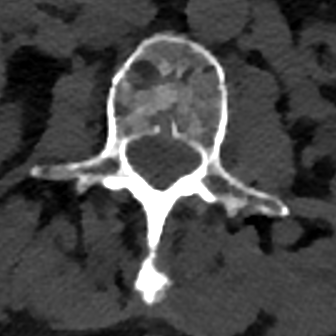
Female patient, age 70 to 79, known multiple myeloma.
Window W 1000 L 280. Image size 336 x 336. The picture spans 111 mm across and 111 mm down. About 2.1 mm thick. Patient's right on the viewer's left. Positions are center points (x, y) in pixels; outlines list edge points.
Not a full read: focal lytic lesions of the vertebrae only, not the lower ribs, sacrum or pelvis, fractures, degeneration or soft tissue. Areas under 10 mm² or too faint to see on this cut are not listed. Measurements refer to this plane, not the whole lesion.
Spine CT, axial close-up, 40 keV virtual monoenergetic image; low-dose technique without contrast.
Lumbar spine.
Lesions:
| Finding | Size | Location |
|---|---|---|
| focal lytic lesion | 6 mm | center (122, 108) |
| focal lytic lesion | 11 mm | seen as 2 separate areas, of which the first was measured, center (145, 74) and center (185, 74) |